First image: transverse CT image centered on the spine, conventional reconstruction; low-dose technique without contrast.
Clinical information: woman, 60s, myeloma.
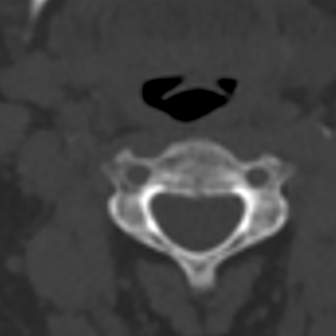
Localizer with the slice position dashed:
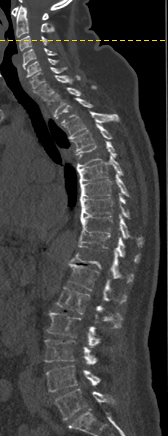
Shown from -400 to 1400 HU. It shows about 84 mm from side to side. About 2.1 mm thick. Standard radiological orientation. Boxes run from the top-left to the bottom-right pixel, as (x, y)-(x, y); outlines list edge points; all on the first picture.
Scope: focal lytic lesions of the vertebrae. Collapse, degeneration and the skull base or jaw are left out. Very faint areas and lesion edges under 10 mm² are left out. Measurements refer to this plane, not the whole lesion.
This is C3.
Vertebra: (104, 138)-(291, 290).
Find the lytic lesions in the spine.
No lytic lesion is recorded on this cut.